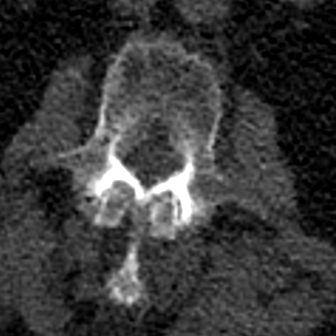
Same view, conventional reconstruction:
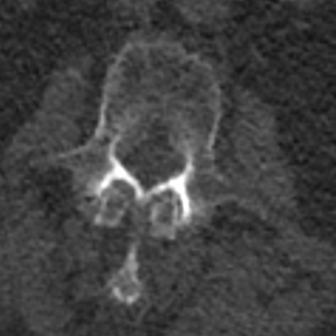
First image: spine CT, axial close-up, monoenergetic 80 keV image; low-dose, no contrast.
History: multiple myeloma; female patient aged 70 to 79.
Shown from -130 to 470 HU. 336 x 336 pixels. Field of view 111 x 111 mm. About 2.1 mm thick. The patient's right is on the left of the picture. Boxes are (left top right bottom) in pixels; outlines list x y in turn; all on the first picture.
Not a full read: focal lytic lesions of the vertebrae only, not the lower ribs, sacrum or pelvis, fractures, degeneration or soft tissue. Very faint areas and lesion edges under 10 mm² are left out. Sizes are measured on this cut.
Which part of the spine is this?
The slice lies in the lumbar spine.
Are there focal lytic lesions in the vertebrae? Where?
- 8 x 6 mm focal osteolytic lesion, at (124 58 143 79).